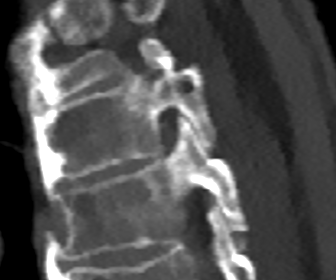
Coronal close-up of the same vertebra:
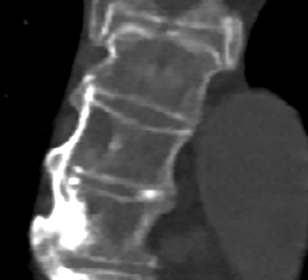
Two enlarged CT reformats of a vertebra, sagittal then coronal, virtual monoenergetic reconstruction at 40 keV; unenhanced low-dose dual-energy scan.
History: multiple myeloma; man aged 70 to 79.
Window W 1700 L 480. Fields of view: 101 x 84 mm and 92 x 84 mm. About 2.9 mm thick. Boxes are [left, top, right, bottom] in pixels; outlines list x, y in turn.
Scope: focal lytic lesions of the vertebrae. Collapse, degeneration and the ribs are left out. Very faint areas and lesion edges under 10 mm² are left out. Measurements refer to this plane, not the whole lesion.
Thoracic spine.
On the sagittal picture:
14 mm focal osteolytic lesion, outline [74, 107, 85, 108, 88, 114, 88, 133, 82, 144, 69, 152, 54, 143, 56, 137, 52, 131, 63, 113].
13 mm focal osteolytic lesion, outline [84, 193, 88, 194, 95, 207, 95, 218, 101, 222, 99, 232, 90, 231, 89, 222, 76, 209, 76, 198].
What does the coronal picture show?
- 14 mm focal osteolytic lesion, outline [98, 108, 107, 113, 111, 123, 111, 139, 104, 150, 99, 147, 88, 147, 81, 151, 79, 142, 89, 123, 89, 115].
- 8 mm focal osteolytic lesion, outline [128, 212, 133, 215, 133, 224, 120, 233, 114, 232, 112, 223, 115, 216].
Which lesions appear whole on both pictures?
Sagittal [52, 107, 88, 152] matches coronal [79, 108, 111, 151].
Sagittal [75, 193, 101, 232] matches coronal [112, 212, 133, 233].